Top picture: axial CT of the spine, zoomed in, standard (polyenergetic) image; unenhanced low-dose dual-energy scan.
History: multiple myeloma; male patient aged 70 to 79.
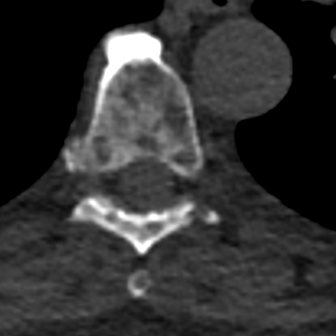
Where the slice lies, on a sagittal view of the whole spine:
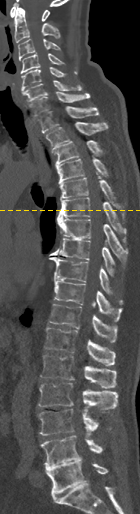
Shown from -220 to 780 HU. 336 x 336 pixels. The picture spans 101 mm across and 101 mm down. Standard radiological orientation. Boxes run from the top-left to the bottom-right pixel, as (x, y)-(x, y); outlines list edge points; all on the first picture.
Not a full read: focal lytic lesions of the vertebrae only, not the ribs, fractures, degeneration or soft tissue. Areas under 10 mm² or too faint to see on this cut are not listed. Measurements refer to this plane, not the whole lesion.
The slice cuts parts of T5 and T6.
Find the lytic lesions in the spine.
[{"label": "lytic lesion", "size": "0.8 x 0.4 cm", "location": "(93, 136)-(107, 161)"},
{"label": "lytic lesion", "size": "0.6 x 0.3 cm", "location": "(122, 85)-(133, 103)"},
{"label": "lytic lesion", "size": "0.8 x 0.6 cm", "location": "outline (149, 65) (155, 65) (163, 77) (160, 82) (144, 87) (138, 79) (138, 69)"},
{"label": "lytic lesion", "size": "0.6 x 0.4 cm", "location": "(138, 136)-(156, 150)"},
{"label": "lytic lesion", "size": "1.1 x 0.6 cm", "location": "outline (170, 99) (185, 114) (185, 125) (181, 135) (175, 135) (164, 121) (164, 105)"},
{"label": "lytic lesion", "size": "0.6 x 0.4 cm", "location": "(174, 153)-(195, 165)"}]